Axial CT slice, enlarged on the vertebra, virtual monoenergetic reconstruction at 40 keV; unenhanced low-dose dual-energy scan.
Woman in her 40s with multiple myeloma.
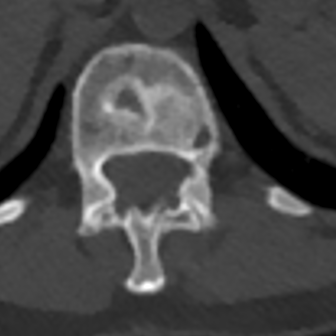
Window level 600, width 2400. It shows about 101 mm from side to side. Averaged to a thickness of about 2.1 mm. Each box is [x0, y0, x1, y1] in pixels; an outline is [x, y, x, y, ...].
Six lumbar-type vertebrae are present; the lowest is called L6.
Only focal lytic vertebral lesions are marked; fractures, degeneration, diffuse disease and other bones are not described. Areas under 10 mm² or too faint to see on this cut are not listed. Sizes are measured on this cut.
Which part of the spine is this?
Region: thoracic and lumbar spine.
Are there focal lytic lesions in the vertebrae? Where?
- 8 x 4 mm focal osteolytic lesion, at [193, 125, 210, 147].